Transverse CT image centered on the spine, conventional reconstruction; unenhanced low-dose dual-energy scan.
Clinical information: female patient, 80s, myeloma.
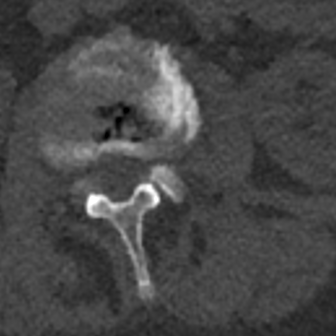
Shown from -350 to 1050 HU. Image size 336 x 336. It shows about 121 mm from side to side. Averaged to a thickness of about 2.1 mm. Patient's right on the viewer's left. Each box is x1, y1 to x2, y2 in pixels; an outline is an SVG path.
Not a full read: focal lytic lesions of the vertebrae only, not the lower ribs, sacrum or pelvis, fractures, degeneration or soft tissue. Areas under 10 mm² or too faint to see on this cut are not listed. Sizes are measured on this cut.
The slice lies in the lumbar spine.
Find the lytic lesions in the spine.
No focal lytic lesion is marked on this image.